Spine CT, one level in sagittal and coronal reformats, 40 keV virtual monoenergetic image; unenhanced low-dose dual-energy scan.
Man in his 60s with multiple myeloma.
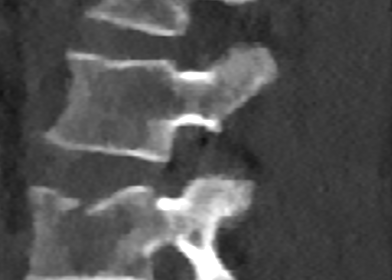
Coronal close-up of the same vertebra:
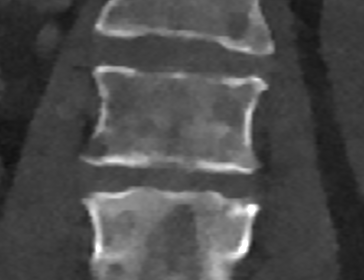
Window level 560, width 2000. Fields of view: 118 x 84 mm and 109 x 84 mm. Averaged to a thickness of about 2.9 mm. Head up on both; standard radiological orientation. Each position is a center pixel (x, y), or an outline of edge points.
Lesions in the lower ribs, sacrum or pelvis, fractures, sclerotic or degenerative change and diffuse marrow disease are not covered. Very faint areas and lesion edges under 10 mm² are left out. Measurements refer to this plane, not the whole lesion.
The pictures show the lumbar spine.
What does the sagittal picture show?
Lytic lesion, 21 by 12 mm, outline (152, 78) (158, 84) (171, 88) (175, 98) (185, 102) (184, 109) (174, 117) (161, 119) (148, 119) (145, 116) (139, 119) (134, 115) (119, 115) (117, 111) (124, 105) (121, 97) (126, 87) (147, 84).
Lytic lesion, 11 by 9 mm, seen as 2 separate areas, of which the first was measured, outline (70, 246) (92, 246) (100, 249) (98, 258) (93, 262) (93, 265) (99, 268) (97, 272) (93, 275) (75, 272) (72, 268) and center (136, 263).
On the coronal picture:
- Lytic lesion, 8 by 6 mm, outline (234, 12) (247, 17) (247, 26) (242, 36) (237, 39) (233, 39) (229, 34) (226, 19).
- Lytic lesion, 9 by 6 mm, outline (101, 134) (104, 136) (103, 142) (107, 145) (107, 151) (101, 157) (81, 153) (91, 138).
- Lytic lesion, 14 by 11 mm, outline (124, 84) (128, 85) (133, 96) (138, 97) (134, 104) (139, 109) (131, 114) (141, 119) (130, 119) (126, 127) (107, 125) (106, 121) (113, 116) (107, 104) (112, 92) (119, 90).
- Lytic lesion, 21 by 10 mm, outline (183, 204) (188, 205) (193, 212) (195, 246) (192, 249) (187, 247) (185, 254) (175, 255) (176, 269) (168, 272) (168, 236) (161, 221) (174, 207).
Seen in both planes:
The lesion at center (151, 98) (sagittal) is the one at center (123, 105) (coronal): 20 mm front to back, 11 mm side to side, 13 mm tall.